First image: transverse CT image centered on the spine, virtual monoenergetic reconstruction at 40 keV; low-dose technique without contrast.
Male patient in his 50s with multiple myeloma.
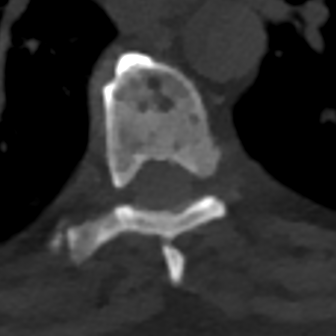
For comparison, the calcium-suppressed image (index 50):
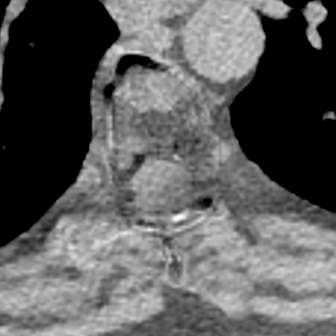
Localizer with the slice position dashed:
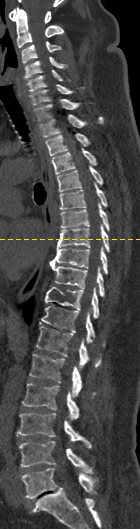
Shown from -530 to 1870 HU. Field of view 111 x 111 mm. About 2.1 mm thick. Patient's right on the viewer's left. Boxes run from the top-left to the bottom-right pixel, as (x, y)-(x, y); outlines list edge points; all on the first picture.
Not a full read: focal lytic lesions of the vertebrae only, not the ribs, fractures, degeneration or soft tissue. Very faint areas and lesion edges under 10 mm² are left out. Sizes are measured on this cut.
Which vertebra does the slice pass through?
The slice cuts parts of T6 and T7.
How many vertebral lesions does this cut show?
One focal lytic lesion.
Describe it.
- 13 by 5 mm focal lytic lesion, outline (149, 78) (158, 78) (159, 91) (173, 102) (166, 112) (162, 111) (154, 100) (154, 92) (148, 87).